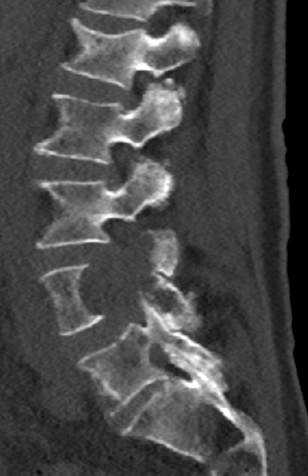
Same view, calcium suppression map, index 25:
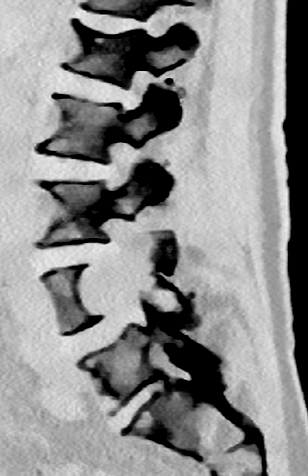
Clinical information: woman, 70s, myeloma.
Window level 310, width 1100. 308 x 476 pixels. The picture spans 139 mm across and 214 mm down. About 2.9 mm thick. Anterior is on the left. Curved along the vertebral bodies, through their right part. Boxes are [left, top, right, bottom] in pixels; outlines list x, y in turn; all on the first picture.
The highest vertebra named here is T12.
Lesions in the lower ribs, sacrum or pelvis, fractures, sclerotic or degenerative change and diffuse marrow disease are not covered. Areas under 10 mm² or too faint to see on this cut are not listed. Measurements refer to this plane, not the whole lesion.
First image: sagittal reconstruction of a spine CT, conventional reconstruction; low-dose technique without contrast.
The image shows T12 to L5.
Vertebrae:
T12: [80, 0, 211, 21]
L1: [61, 19, 200, 89]
L2: [34, 84, 183, 163]
L3: [37, 159, 176, 274]
L4: [41, 231, 200, 334]
L5: [78, 300, 222, 415]
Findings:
26 x 14 mm lytic lesion, outline [88, 268, 98, 271, 98, 285, 105, 299, 119, 307, 122, 310, 121, 315, 114, 318, 106, 318, 104, 314, 92, 314, 84, 306, 80, 297, 80, 281, 82, 272].
7 x 5 mm lytic lesion, at [164, 296, 174, 310].
12 x 5 mm lytic lesion, at [115, 356, 140, 367].